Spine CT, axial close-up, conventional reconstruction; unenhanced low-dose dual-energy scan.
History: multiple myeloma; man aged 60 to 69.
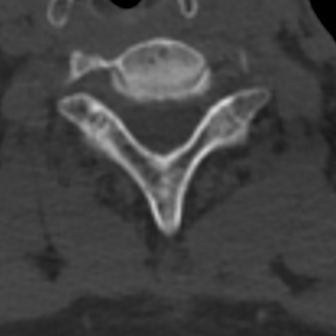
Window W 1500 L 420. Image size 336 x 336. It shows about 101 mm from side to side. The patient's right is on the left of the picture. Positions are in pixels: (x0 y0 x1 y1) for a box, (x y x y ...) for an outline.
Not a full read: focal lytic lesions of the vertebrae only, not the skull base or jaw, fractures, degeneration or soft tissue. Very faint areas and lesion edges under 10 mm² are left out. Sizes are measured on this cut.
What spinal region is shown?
The slice lies in the cervical spine.
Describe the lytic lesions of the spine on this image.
No focal lytic lesion is marked on this image.